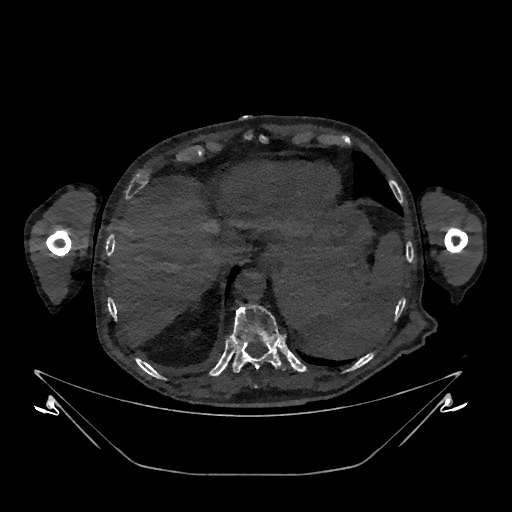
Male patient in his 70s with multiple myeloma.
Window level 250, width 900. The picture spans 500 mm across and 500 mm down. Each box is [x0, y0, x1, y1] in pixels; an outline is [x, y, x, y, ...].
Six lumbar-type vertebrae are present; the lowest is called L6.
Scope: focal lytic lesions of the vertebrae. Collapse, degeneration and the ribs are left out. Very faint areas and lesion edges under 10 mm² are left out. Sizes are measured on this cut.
CT, axial slice, full field of view, virtual monoenergetic reconstruction at 40 keV; low-dose technique without contrast.
The slice lies in the thoracic spine.
Vertebra: [231, 305, 281, 371].
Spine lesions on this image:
1.1 x 0.7 cm osteolytic lesion, in 2 parts (size of the first), [245, 309, 252, 318] and [236, 335, 240, 339]. Osteolytic lesion, 0.8 x 0.5 cm, at [254, 334, 258, 340]. 1.6 x 1.2 cm osteolytic lesion, at [257, 314, 270, 329].
Total: three osteolytic lesions. Largest: 1.6 x 1.2 cm.